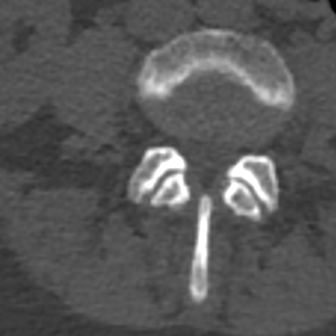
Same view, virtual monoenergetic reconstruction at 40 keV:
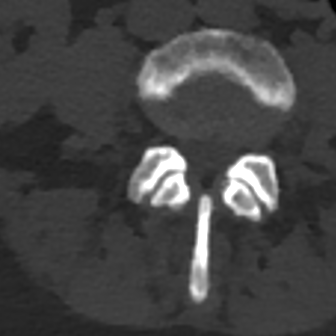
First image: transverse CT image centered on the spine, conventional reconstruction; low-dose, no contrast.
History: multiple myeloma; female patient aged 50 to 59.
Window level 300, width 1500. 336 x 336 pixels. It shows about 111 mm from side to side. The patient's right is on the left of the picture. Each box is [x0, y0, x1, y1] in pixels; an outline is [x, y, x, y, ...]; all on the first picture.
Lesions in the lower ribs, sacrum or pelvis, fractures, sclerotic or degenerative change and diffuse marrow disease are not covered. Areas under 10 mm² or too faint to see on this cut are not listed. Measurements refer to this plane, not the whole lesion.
Lumbar spine.
Findings:
No lytic lesion was outlined on this cut.